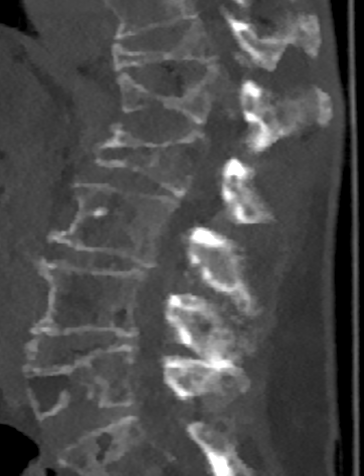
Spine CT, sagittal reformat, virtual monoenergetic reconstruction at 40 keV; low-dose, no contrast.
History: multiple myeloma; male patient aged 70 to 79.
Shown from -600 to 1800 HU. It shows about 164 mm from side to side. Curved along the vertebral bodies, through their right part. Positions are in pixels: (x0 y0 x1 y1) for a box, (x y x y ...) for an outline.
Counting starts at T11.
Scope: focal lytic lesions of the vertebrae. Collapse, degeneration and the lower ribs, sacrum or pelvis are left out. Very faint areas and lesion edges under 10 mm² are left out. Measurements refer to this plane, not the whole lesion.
Levels shown: T11 to L5.
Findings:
Focal osteolytic lesion, 14 mm, at (102 147 132 159). 21 mm focal osteolytic lesion, in 3 parts (size of the first), (84 233 130 246), (124 206 136 217) and (108 198 119 217). 26 mm focal osteolytic lesion, outline (73 273 80 277 92 276 98 284 94 290 89 292 89 298 93 300 91 311 80 320 78 325 68 323 63 326 60 322 66 317 59 311 60 298 62 294 68 291 65 284 66 279). 20 mm focal osteolytic lesion, at (29 375 73 411). Focal osteolytic lesion, 6 mm, at (115 390 123 399).
In all, five focal osteolytic lesions on this image. The largest measures 26 mm.